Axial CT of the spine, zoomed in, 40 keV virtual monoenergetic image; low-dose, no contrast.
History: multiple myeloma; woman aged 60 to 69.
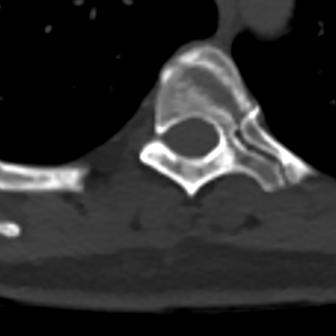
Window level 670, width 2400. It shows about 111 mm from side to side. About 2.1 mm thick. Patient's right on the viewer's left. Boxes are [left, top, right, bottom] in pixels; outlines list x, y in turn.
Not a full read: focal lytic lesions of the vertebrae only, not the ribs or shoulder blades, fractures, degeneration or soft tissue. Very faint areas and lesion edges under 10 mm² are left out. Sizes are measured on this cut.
Thoracic spine.
Levels in the slice: T3 and T4.
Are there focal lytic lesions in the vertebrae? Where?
No lytic lesion was outlined on this cut.